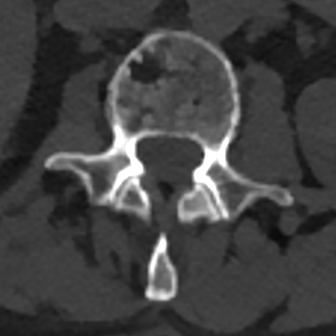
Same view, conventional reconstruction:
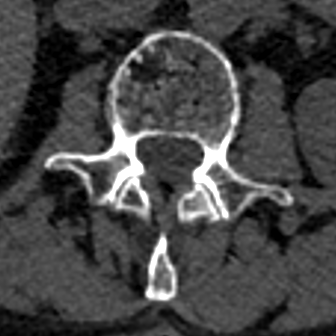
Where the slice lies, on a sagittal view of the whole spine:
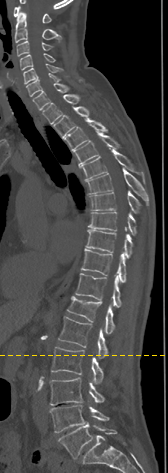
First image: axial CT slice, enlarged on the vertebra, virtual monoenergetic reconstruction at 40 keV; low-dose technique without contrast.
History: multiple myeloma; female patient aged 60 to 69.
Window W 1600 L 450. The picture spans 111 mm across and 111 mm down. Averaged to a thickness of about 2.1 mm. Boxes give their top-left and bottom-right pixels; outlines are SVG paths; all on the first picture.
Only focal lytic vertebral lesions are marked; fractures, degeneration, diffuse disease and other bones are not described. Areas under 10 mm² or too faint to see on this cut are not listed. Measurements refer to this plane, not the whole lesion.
The slice cuts parts of L1 and L2.
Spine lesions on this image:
Focal lytic lesion, 11 x 5 mm, outline M140 106L152 108L153 112L142 117L141 127L138 130L130 131L128 123L131 115L137 114Z. 18 x 12 mm focal lytic lesion, at x1=131 y1=40 x2=173 y2=83.
Summary: two focal lytic lesions. The largest measures 18 x 12 mm.